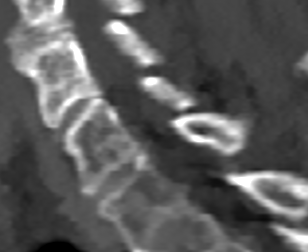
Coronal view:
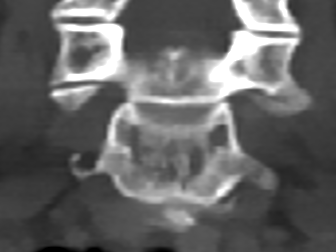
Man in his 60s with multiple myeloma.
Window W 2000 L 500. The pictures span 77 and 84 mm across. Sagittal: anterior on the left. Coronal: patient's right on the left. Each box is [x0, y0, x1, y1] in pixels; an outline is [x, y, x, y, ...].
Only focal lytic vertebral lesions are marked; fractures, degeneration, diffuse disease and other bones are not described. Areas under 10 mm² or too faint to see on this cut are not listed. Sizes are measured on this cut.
Spine CT, one level in sagittal and coronal reformats, monoenergetic 40 keV image; low-dose technique without contrast.
Cervical and thoracic spine.
The pictures are centered on C6. Neighbors in view: C4, C5, C7 and T1.
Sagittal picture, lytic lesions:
| Label | Size on this cut | Position |
|---|---|---|
| osteolytic lesion | 11 x 4 mm | outline [86, 126, 93, 140, 93, 156, 100, 165, 94, 170, 90, 168, 90, 161, 79, 142] |
| osteolytic lesion | 10 x 6 mm | in 2 parts (size of the first), [133, 176, 171, 203] and [121, 214, 140, 232] |
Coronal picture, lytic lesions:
| Label | Size on this cut | Position |
|---|---|---|
| osteolytic lesion | 8 x 4 mm | [127, 132, 145, 161] |
| osteolytic lesion | 5 x 4 mm | [158, 165, 177, 180] |
| osteolytic lesion | 8 x 4 mm | [189, 146, 204, 176] |
| osteolytic lesion | 7 x 5 mm | [209, 125, 228, 149] |
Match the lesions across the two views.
Sagittal [79, 126, 100, 170] matches coronal [127, 132, 145, 161]; AP 5 mm, transverse 5 mm, craniocaudal 11 mm.